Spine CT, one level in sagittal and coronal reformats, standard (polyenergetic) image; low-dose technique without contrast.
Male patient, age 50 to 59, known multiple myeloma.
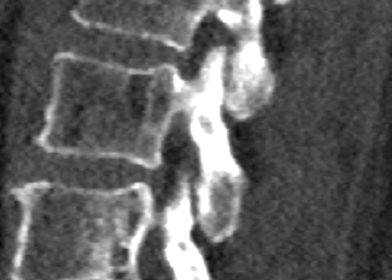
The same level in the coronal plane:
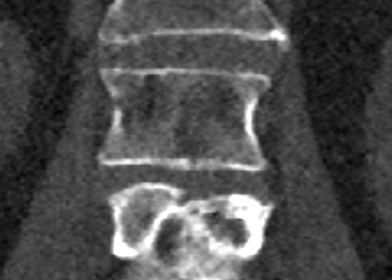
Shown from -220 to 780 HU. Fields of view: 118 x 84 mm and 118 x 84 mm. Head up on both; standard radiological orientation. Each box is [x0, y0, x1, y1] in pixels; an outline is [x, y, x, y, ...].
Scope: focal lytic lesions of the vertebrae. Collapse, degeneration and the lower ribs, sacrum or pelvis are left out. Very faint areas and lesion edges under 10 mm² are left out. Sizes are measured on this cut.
Lumbar spine.
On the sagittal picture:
- Focal lytic lesion, 14 x 6 mm, at [63, 103, 85, 145]; about -10 HU inside.
- Focal lytic lesion, 15 x 10 mm, outline [138, 74, 148, 79, 144, 86, 144, 113, 140, 119, 119, 118, 114, 110, 107, 107, 128, 102, 129, 83, 133, 76]; about -10 HU inside.
- Focal lytic lesion, 7 x 5 mm, at [113, 244, 128, 265].
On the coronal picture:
Focal lytic lesion, 16 x 8 mm, outline [151, 74, 159, 79, 163, 87, 162, 95, 156, 100, 153, 116, 146, 121, 124, 119, 125, 111, 137, 108, 135, 105, 144, 78]; about -10 HU inside.
Focal lytic lesion, 12 x 4 mm, outline [216, 211, 224, 219, 237, 223, 240, 233, 237, 238, 223, 223, 213, 223, 207, 217, 209, 213].
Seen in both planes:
The lesion at [107, 74, 148, 119] (sagittal) is the one at [124, 74, 163, 121] (coronal): 12 mm front to back, 12 mm side to side, 14 mm tall.
Sagittal [113, 244, 128, 265] matches coronal [207, 211, 240, 238]; AP 5 mm, transverse 10 mm, craniocaudal 8 mm.